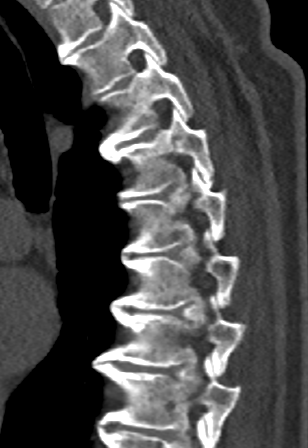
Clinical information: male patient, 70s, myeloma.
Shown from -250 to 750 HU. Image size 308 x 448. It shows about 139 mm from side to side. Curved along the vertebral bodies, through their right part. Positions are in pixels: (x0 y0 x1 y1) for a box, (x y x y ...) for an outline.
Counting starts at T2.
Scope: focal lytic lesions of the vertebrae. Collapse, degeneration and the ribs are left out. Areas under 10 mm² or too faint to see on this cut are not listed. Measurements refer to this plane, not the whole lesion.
Sagittal CT reformat of the spine, conventional image; low-dose technique without contrast.
The image shows T2 to T10.
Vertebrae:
T2: (50 0 133 57); T3: (64 3 166 92); T4: (102 55 192 147); T5: (100 110 214 196); T6: (121 169 224 251); T7: (115 232 237 309); T8: (98 297 244 374); T9: (95 359 240 444); T10: (100 416 211 447)
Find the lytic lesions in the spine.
0.5 x 0.3 cm focal osteolytic lesion, at (165 403 174 411).